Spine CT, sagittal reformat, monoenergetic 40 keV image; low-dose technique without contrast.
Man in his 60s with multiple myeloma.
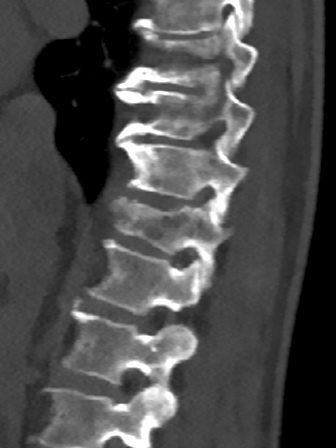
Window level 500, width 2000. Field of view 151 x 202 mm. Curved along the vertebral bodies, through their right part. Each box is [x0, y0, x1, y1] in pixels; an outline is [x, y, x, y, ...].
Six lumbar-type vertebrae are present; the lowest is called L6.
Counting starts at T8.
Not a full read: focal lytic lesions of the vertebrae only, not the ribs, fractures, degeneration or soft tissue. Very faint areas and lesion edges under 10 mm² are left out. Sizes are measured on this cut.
Vertebrae in view: T8 to L3.
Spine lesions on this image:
Focal osteolytic lesion, 5 mm, at [205, 13, 214, 20].
Focal osteolytic lesion, 12 mm, seen as 2 separate areas, of which the first was measured, [161, 214, 187, 227] and [145, 228, 161, 240].